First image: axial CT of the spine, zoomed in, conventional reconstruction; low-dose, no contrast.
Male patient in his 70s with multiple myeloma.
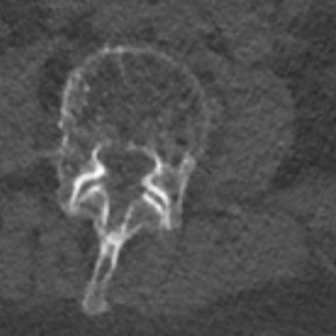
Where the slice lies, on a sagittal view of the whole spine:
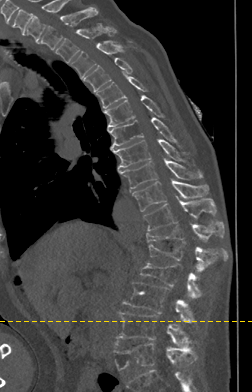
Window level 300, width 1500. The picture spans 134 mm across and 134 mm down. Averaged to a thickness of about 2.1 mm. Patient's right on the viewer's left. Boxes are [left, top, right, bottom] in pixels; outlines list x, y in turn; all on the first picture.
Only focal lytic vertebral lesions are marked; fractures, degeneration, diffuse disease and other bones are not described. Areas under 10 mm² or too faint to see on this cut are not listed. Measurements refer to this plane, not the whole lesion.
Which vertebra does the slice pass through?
Levels in the slice: L3 and L4.
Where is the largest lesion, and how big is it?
Focal lytic lesion, 29 by 15 mm, outline [105, 57, 111, 59, 120, 72, 123, 82, 114, 92, 113, 104, 107, 110, 99, 106, 93, 117, 86, 124, 81, 124, 80, 116, 87, 104, 87, 95, 92, 89, 85, 80, 85, 75, 95, 74, 97, 65].
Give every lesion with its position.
- Focal lytic lesion, 29 by 15 mm, outline [105, 57, 111, 59, 120, 72, 123, 82, 114, 92, 113, 104, 107, 110, 99, 106, 93, 117, 86, 124, 81, 124, 80, 116, 87, 104, 87, 95, 92, 89, 85, 80, 85, 75, 95, 74, 97, 65].
- Focal lytic lesion, 18 by 9 mm, outline [193, 104, 198, 109, 198, 112, 194, 115, 190, 113, 184, 121, 185, 127, 182, 134, 186, 138, 186, 143, 183, 146, 176, 142, 175, 131, 170, 128, 170, 122, 180, 109, 185, 111].
- Focal lytic lesion, 5 by 3 mm, at [173, 72, 184, 80].